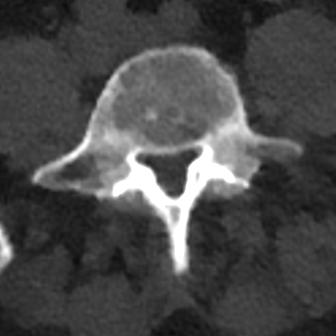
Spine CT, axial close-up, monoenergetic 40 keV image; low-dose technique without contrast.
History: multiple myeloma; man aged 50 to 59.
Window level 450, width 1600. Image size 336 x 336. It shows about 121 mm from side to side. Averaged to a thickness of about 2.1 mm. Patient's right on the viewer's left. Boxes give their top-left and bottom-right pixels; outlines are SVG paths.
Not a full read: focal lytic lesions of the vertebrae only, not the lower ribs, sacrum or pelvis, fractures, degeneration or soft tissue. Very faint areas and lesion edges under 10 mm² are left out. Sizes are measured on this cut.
The slice lies in the lumbar spine.
The vertebra's cross-section is at x1=34 y1=45 x2=301 y2=272.
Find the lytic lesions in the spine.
[{"label": "focal lytic lesion", "size": "11 x 6 mm", "location": "x1=60 y1=161 x2=88 y2=178"},
{"label": "focal lytic lesion", "size": "10 x 6 mm", "location": "x1=178 y1=124 x2=204 y2=139"}]